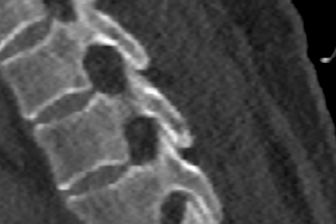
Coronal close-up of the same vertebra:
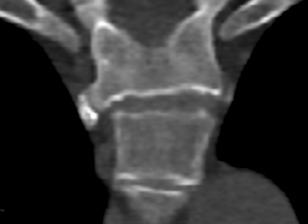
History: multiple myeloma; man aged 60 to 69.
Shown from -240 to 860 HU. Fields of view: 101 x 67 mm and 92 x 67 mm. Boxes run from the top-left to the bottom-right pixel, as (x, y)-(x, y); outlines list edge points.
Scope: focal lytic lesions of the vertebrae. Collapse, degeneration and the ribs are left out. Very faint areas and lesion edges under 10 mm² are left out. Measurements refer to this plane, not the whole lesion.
Spine CT, one level in sagittal and coronal reformats, conventional reconstruction; low-dose, no contrast.
Region: thoracic spine.
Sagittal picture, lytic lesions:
No lytic lesion was outlined on this cut.
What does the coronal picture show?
No focal lytic lesion is marked on this image.